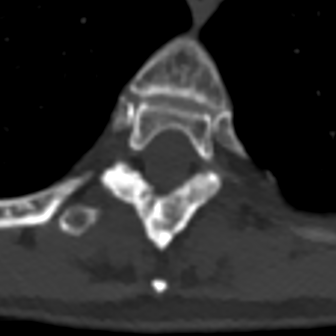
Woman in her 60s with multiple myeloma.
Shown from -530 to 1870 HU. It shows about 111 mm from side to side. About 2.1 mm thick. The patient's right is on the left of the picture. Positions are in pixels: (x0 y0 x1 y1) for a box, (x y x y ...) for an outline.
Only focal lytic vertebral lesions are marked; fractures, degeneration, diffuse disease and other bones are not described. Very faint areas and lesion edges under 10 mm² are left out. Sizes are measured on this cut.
Transverse CT image centered on the spine, 40 keV virtual monoenergetic image; non-contrast, dual-layer spectral CT.
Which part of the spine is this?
The slice lies in the thoracic spine.
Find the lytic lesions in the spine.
0.9 x 0.5 cm osteolytic lesion, at (175 51 198 75).
0.8 x 0.5 cm osteolytic lesion, at (199 71 218 93).